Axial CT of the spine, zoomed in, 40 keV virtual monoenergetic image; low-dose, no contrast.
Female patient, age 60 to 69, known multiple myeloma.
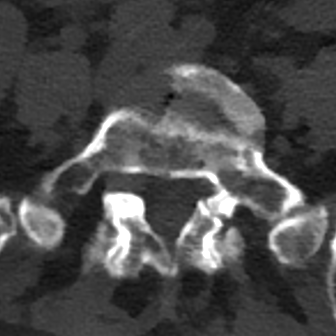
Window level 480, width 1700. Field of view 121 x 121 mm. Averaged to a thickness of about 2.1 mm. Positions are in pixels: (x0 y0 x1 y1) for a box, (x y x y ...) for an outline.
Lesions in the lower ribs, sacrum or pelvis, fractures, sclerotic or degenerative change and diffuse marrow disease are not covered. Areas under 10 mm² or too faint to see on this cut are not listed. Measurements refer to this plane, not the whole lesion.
The slice lies in the lumbar spine.
The vertebra's cross-section is at (43 111 301 274).
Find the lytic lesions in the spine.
Lytic lesion, 7 by 4 mm, at (168 144 180 163).
In all, one lytic lesion on this image.